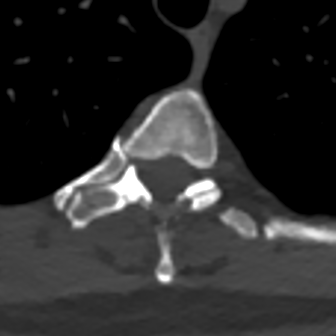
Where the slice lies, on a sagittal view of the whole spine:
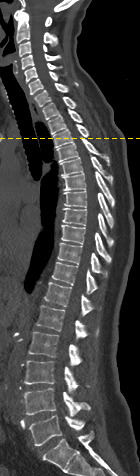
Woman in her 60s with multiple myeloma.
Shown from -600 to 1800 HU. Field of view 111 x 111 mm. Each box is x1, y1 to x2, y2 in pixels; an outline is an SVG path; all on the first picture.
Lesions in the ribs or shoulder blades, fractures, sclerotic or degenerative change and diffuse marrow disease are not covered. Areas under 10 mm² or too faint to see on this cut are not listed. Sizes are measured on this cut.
First image: spine CT, axial close-up, 40 keV virtual monoenergetic image; non-contrast, dual-layer spectral CT.
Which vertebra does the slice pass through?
Levels in the slice: T3 and T4.
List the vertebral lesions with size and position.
No lytic lesion was outlined on this cut.